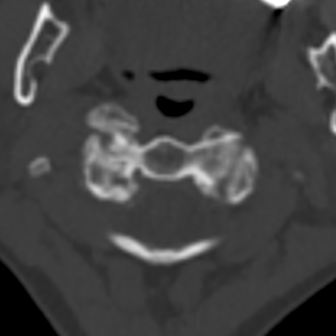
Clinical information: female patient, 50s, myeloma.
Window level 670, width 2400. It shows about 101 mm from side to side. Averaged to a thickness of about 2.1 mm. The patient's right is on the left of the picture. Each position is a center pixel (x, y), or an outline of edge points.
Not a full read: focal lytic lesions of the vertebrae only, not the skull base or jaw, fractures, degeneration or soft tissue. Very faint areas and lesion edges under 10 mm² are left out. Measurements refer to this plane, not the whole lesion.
Spine CT, axial close-up, conventional reconstruction; unenhanced low-dose dual-energy scan.
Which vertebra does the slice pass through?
Levels in the slice: C1 and C2.
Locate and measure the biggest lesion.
No focal lytic lesion is marked on this image.